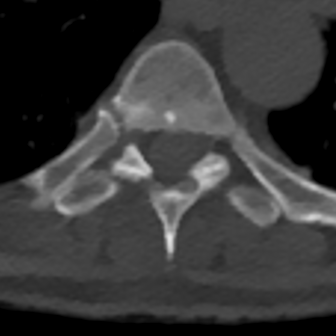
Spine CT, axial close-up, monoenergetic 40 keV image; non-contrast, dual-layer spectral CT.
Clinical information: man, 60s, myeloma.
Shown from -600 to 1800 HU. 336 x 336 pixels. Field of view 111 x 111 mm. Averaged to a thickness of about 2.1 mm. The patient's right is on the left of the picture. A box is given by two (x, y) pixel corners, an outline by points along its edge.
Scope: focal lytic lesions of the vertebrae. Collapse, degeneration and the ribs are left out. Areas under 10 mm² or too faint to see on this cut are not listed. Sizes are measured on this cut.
Region: thoracic spine.
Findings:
No lytic lesion is recorded on this cut.